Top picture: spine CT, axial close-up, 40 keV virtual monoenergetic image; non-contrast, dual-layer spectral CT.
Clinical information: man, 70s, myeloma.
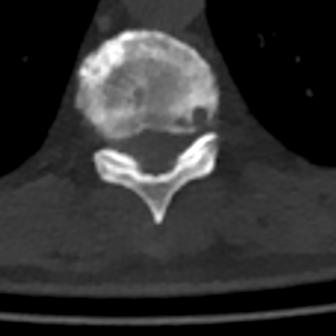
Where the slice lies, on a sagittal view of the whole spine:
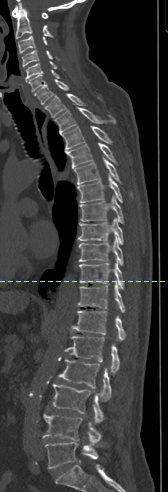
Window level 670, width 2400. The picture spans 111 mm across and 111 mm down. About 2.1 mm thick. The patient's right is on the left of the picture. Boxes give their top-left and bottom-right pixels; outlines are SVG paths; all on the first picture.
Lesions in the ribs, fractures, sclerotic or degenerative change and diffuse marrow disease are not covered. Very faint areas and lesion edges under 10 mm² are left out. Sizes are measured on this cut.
The slice cuts parts of T10 and T11.
T10 lies at x1=77 y1=32 x2=218 y2=222.
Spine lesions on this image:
6 x 5 mm lytic lesion, at x1=192 y1=108 x2=206 y2=127.